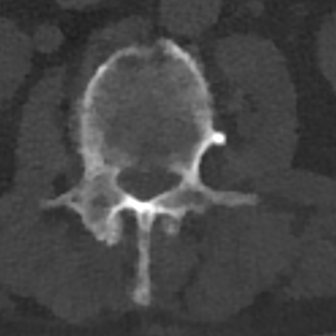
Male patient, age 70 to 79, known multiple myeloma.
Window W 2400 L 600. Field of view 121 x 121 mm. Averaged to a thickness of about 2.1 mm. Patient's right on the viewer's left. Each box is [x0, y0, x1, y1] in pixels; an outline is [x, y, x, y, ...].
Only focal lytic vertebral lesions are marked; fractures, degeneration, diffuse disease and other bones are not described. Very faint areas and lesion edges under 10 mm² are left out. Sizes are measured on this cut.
Spine CT, axial close-up, virtual monoenergetic reconstruction at 40 keV; low-dose, no contrast.
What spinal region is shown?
Lumbar spine.
The slice cuts parts of L1 and L2.
Vertebra: [51, 40, 254, 302].
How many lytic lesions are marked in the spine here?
Two lytic lesions.
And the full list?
9 mm lytic lesion, at [118, 56, 141, 68].
7 mm lytic lesion, at [151, 45, 165, 63].